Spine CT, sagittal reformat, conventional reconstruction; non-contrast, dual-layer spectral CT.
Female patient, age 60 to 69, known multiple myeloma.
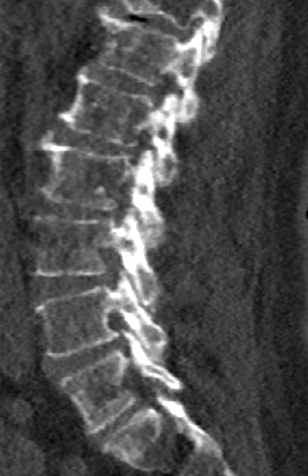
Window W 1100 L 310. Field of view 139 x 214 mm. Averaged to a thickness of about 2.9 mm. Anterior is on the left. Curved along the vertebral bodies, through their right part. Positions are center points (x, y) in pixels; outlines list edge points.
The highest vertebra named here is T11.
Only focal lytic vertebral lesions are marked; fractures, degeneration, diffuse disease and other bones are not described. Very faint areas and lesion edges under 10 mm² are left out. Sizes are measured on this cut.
The image shows T11 to L5.
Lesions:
| Label | Size on this cut | Position |
|---|---|---|
| focal osteolytic lesion | partly visible, attenuation near 40 HU | outline (151, 0) (208, 0) (213, 4) (213, 9) (195, 10) (190, 14) (186, 22) (181, 23) (173, 14) (163, 10) (158, 3) |
| focal osteolytic lesion | 9 x 6 mm | center (122, 39) |
| focal osteolytic lesion | 15 x 8 mm, attenuation near 60 HU | outline (149, 36) (154, 36) (158, 39) (155, 41) (158, 43) (159, 47) (152, 48) (147, 46) (146, 49) (148, 53) (141, 54) (138, 57) (148, 61) (145, 65) (138, 65) (136, 61) (132, 60) (132, 57) (138, 48) (151, 41) (148, 38) |
| focal osteolytic lesion | 23 x 15 mm, attenuation near 60 HU | seen as 3 separate areas, of which the first was measured, outline (110, 96) (118, 98) (128, 97) (132, 101) (130, 104) (126, 103) (124, 109) (113, 118) (120, 127) (115, 129) (109, 122) (104, 122) (96, 131) (91, 130) (88, 127) (91, 126) (92, 123) (84, 119) (86, 111) (92, 111) (96, 107) (101, 107) (105, 110) (108, 107) (106, 103), outline (135, 109) (139, 109) (144, 117) (131, 127) (135, 137) (125, 142) (123, 141) (123, 136) (125, 134) (128, 117) and center (92, 92) |
| focal osteolytic lesion | 20 x 16 mm, attenuation near 40 HU | center (102, 178) |
| focal osteolytic lesion | 14 x 8 mm, attenuation near 40 HU | center (47, 239) |
| focal osteolytic lesion | 15 x 12 mm, attenuation near 60 HU | center (102, 393) |